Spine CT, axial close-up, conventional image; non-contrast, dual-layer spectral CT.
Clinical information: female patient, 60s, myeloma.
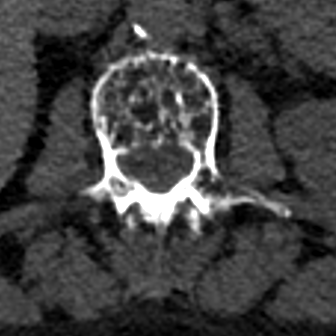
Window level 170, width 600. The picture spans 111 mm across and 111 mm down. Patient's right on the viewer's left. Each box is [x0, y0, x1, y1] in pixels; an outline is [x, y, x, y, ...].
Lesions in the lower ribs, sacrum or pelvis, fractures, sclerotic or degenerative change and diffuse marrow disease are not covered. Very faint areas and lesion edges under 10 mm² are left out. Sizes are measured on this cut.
The slice lies in the lumbar spine.
This is L2.
Spine lesions on this image:
Focal lytic lesion, 28 x 17 mm, in 3 parts (size of the first), outline [151, 63, 162, 66, 166, 73, 161, 77, 150, 74, 139, 80, 137, 85, 145, 90, 147, 98, 158, 103, 161, 102, 161, 94, 165, 90, 172, 94, 178, 111, 173, 114, 164, 106, 157, 112, 157, 119, 161, 124, 168, 120, 174, 128, 180, 126, 173, 142, 162, 133, 156, 139, 145, 142, 140, 134, 142, 131, 150, 131, 154, 123, 144, 123, 132, 112, 132, 108, 142, 101, 140, 93, 134, 90, 125, 99, 120, 94, 128, 82, 126, 73, 130, 69, 138, 69], outline [180, 63, 184, 65, 184, 73, 193, 77, 196, 87, 204, 87, 207, 90, 207, 100, 199, 111, 210, 117, 210, 129, 199, 148, 194, 144, 196, 134, 191, 129, 194, 113, 185, 102, 185, 88, 180, 83, 179, 73, 176, 70] and outline [109, 90, 112, 90, 115, 96, 116, 114, 119, 119, 114, 123, 129, 125, 134, 132, 133, 138, 126, 145, 116, 142, 117, 136, 108, 132, 105, 94].
In all, one focal lytic lesion on this image.